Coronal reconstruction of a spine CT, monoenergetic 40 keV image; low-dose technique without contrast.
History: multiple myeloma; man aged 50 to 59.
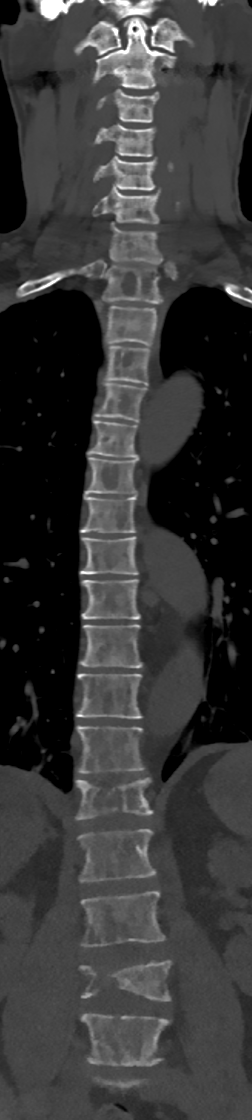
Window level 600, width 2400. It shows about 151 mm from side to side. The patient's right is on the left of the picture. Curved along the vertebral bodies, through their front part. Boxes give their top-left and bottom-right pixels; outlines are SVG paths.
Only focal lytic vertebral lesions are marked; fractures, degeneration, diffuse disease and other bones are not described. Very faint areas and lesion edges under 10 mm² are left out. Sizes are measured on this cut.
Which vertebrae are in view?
Levels shown: C1 to L5.
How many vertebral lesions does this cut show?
21 osteolytic lesions.
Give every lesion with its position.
- 0.5 x 0.3 cm osteolytic lesion, at x1=156 y1=57 x2=163 y2=62.
- 0.7 x 0.3 cm osteolytic lesion, at x1=141 y1=99 x2=151 y2=104.
- 0.7 x 0.3 cm osteolytic lesion, at x1=136 y1=211 x2=146 y2=216.
- 1.4 x 0.9 cm osteolytic lesion, at x1=121 y1=273 x2=135 y2=294.
- 1.0 x 0.6 cm osteolytic lesion, at x1=122 y1=352 x2=133 y2=366.
- 1.9 x 0.9 cm osteolytic lesion, in 2 parts (size of the first), x1=118 y1=388 x2=132 y2=417 and x1=107 y1=400 x2=112 y2=413.
- 1.5 x 1.0 cm osteolytic lesion, at x1=101 y1=465 x2=117 y2=488.
- 0.9 x 0.5 cm osteolytic lesion, at x1=118 y1=516 x2=126 y2=528.
- 0.9 x 0.3 cm osteolytic lesion, at x1=92 y1=554 x2=97 y2=567.
- 0.8 x 0.3 cm osteolytic lesion, at x1=106 y1=557 x2=111 y2=568.
- 1.0 x 0.4 cm osteolytic lesion, at x1=99 y1=646 x2=106 y2=661.
- 0.7 x 0.4 cm osteolytic lesion, at x1=124 y1=644 x2=132 y2=652.
- 1.3 x 0.5 cm osteolytic lesion, in 2 parts (size of the first), x1=104 y1=692 x2=112 y2=713 and x1=89 y1=678 x2=94 y2=697.
- 1.9 x 0.4 cm osteolytic lesion, at x1=123 y1=684 x2=129 y2=714.
- 0.4 x 0.3 cm osteolytic lesion, at x1=133 y1=730 x2=138 y2=735.
- 1.4 x 0.9 cm osteolytic lesion, in 3 parts (size of the first), x1=124 y1=788 x2=140 y2=809, x1=107 y1=789 x2=121 y2=808 and x1=95 y1=790 x2=106 y2=809.
- 1.3 x 0.9 cm osteolytic lesion, at x1=124 y1=832 x2=140 y2=852.
- 1.9 x 1.4 cm osteolytic lesion, in 2 parts (size of the first), x1=105 y1=915 x2=128 y2=941 and x1=89 y1=927 x2=99 y2=943.
- 0.6 x 0.2 cm osteolytic lesion, at x1=144 y1=912 x2=147 y2=920.
- 1.8 x 1.2 cm osteolytic lesion, in 3 parts (size of the first), x1=89 y1=973 x2=118 y2=993, x1=158 y1=978 x2=165 y2=996 and x1=138 y1=975 x2=143 y2=980.
- 0.6 x 0.4 cm osteolytic lesion, at x1=111 y1=1043 x2=117 y2=1051.